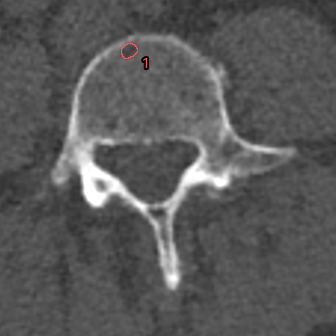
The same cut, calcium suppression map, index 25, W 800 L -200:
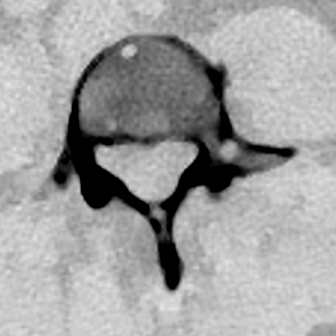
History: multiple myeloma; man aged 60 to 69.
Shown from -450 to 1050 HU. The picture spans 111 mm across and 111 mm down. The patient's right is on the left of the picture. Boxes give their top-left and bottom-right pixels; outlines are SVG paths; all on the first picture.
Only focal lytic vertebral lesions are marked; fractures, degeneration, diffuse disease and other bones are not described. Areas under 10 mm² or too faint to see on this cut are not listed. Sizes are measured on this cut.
First image: axial CT of the spine, zoomed in, conventional reconstruction; low-dose technique without contrast.
Lumbar spine.
This is L4.
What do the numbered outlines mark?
1. Focal osteolytic lesion, 5 x 4 mm, at x1=122 y1=44 x2=136 y2=57.